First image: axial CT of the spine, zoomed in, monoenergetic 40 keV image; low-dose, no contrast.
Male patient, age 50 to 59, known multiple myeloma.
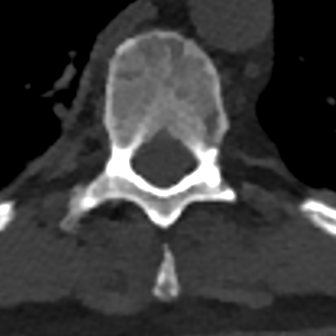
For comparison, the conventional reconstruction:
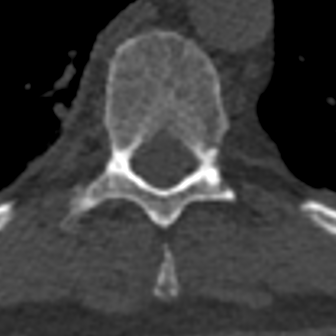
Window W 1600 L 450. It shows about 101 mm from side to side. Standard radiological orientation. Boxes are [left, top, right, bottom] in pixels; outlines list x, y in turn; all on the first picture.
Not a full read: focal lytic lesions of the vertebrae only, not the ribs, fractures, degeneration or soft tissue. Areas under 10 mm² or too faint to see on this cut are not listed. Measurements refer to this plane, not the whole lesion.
Thoracic spine.
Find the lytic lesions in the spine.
Osteolytic lesion, 7 x 4 mm, at [168, 39, 183, 60]. 7 x 4 mm osteolytic lesion, at [204, 112, 216, 135].
In all, two osteolytic lesions on this image.